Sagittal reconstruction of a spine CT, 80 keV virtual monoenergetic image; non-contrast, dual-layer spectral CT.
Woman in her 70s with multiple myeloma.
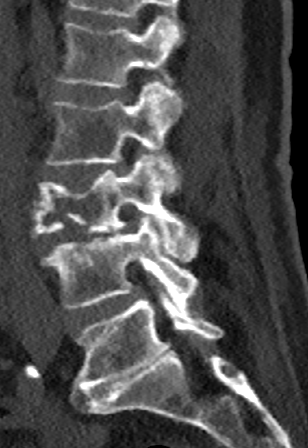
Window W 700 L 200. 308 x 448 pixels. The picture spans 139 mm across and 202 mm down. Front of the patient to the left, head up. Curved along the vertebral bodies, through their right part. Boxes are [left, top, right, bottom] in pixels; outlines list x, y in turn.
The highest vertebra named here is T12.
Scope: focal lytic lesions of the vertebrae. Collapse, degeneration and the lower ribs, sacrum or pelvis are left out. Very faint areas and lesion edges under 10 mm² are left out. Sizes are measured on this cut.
The image shows T12 to L5.
Recorded lesions:
Osteolytic lesion, 2.0 x 1.7 cm, outline [99, 118, 115, 134, 113, 147, 103, 157, 100, 157, 94, 152, 88, 152, 82, 157, 81, 151, 83, 146, 80, 145, 82, 137, 77, 128, 80, 126, 84, 128, 88, 123, 91, 125]. 0.8 x 0.7 cm osteolytic lesion, at [134, 118, 149, 133]. Osteolytic lesion, 2.8 x 1.5 cm, in 2 parts (size of the first), outline [89, 194, 95, 195, 100, 200, 102, 208, 97, 215, 93, 213, 89, 219, 85, 219, 80, 213, 74, 213, 69, 209, 61, 215, 63, 219, 69, 219, 80, 226, 86, 226, 86, 228, 71, 228, 58, 219, 46, 225, 42, 222, 47, 214, 57, 211, 55, 208, 56, 198, 71, 198, 76, 202, 86, 198] and [108, 196, 115, 206].
Summary: three osteolytic lesions. Largest: 2.8 x 1.5 cm.